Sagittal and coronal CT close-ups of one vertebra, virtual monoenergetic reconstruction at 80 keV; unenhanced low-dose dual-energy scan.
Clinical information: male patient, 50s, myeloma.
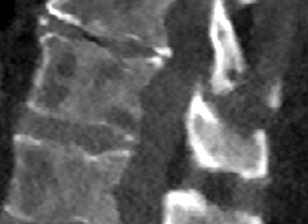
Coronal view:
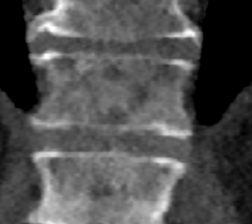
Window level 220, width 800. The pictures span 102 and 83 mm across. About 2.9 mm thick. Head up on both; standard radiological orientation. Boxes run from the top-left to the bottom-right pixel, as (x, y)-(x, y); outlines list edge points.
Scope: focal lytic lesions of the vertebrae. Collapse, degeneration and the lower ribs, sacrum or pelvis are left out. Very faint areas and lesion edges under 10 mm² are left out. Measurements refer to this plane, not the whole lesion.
Thoracic and lumbar spine.
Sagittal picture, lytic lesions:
Partly shown lytic lesion, at (116, 0)-(139, 9).
0.8 x 0.6 cm lytic lesion, at (57, 53)-(75, 76).
0.8 x 0.5 cm lytic lesion, at (99, 64)-(119, 79).
1.0 x 0.8 cm lytic lesion, at (24, 160)-(55, 184).
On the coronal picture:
- 0.7 x 0.5 cm lytic lesion, at (54, 56)-(75, 70).
- 0.6 x 0.5 cm lytic lesion, at (103, 65)-(122, 80).
- 0.9 x 0.5 cm lytic lesion, at (130, 85)-(147, 109).
- 0.5 x 0.4 cm lytic lesion, at (157, 65)-(170, 76).
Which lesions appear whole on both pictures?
Sagittal (99, 64)-(119, 79) matches coronal (103, 65)-(122, 80); AP 7 mm, transverse 6 mm, craniocaudal 5 mm.